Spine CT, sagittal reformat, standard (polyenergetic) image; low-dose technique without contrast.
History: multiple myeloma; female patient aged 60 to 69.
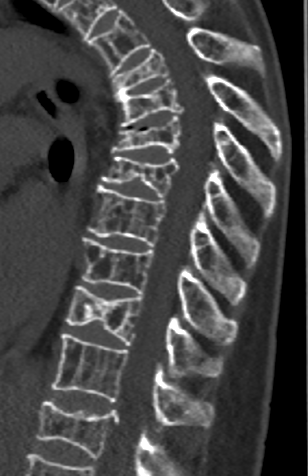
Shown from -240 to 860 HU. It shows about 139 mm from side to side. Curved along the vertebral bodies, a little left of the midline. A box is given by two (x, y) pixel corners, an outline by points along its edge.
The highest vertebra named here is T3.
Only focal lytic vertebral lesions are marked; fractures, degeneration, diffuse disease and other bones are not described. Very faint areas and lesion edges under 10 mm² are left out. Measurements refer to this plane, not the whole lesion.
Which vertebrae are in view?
Vertebrae in view: T3 to L2.
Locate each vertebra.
T3: (59, 0)-(116, 40)
T4: (89, 0)-(205, 73)
T5: (112, 28)-(263, 97)
T6: (118, 74)-(281, 156)
T7: (113, 116)-(274, 214)
T8: (102, 156)-(259, 261)
T9: (90, 186)-(246, 303)
T10: (82, 239)-(237, 343)
T11: (66, 286)-(222, 375)
T12: (52, 334)-(213, 426)
L1: (37, 401)-(177, 475)
L2: (26, 454)-(94, 475)
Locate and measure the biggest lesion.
20 mm lytic lesion, in 2 parts (size of the first), outline (75, 345) (81, 346) (79, 361) (70, 382) (63, 385) (60, 380) (63, 375) (63, 370) (69, 364) (67, 361) (67, 349) and (82, 367)-(90, 383).
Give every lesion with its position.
- 12 mm lytic lesion, at (74, 2)-(100, 15).
- 10 mm lytic lesion, in 2 parts (size of the first), (114, 34)-(133, 53) and (99, 40)-(118, 64).
- 5 mm lytic lesion, in 2 parts (size of the first), (162, 94)-(168, 104) and (139, 99)-(147, 105).
- 6 mm lytic lesion, at (159, 131)-(170, 141).
- 14 mm lytic lesion, in 2 parts (size of the first), (106, 205)-(131, 231) and (147, 209)-(153, 224).
- 15 mm lytic lesion, in 2 parts (size of the first), (89, 247)-(111, 277) and outline (128, 256) (133, 258) (133, 270) (142, 277) (139, 287) (129, 280) (119, 280) (119, 277) (123, 272) (123, 261).
- 10 mm lytic lesion, at (108, 307)-(122, 327).
- 20 mm lytic lesion, in 2 parts (size of the first), outline (75, 345) (81, 346) (79, 361) (70, 382) (63, 385) (60, 380) (63, 375) (63, 370) (69, 364) (67, 361) (67, 349) and (82, 367)-(90, 383).
- 5 mm lytic lesion, in 2 parts (size of the first), (77, 430)-(85, 439) and (55, 422)-(63, 431).